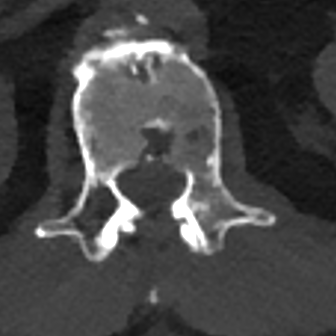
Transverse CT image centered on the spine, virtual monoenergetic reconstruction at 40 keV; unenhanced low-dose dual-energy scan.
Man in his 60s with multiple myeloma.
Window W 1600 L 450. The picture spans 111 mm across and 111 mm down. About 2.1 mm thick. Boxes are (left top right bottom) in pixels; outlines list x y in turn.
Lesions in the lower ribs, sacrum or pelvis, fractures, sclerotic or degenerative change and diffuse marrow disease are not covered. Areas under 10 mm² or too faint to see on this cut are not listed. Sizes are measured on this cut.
Lumbar spine.
Vertebra: (35 39 274 260).
Recorded lesions:
[{"label": "lytic lesion", "size": "18 x 10 mm", "location": "(74 187 117 239)"},
{"label": "lytic lesion", "size": "6 x 5 mm", "location": "(131 66 147 82)"},
{"label": "lytic lesion", "size": "12 x 9 mm", "location": "(142 128 173 156)"}]